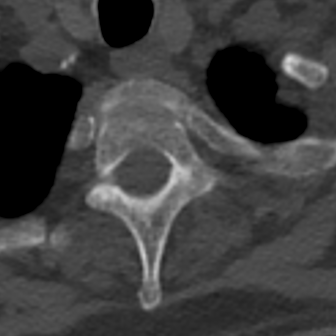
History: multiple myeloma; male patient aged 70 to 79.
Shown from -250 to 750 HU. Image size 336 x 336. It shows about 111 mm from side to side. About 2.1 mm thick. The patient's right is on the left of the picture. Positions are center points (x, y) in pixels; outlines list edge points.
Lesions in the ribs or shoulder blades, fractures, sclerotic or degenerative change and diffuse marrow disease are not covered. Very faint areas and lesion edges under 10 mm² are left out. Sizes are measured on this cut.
Axial CT of the spine, zoomed in, monoenergetic 120 keV image; non-contrast, dual-layer spectral CT.
The slice lies in the thoracic spine.
Levels in the slice: T1, T2 and T3.
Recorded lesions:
No focal lytic lesion is marked on this image.